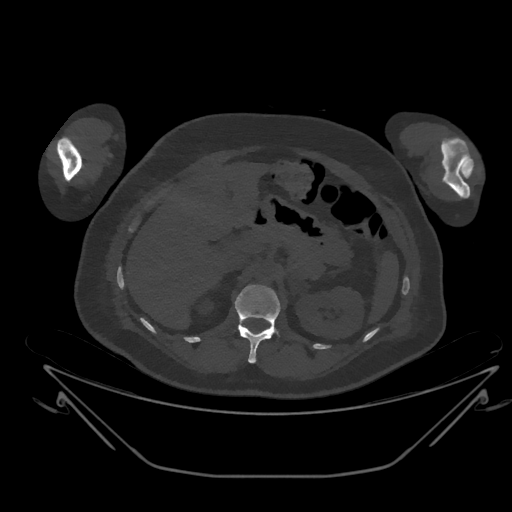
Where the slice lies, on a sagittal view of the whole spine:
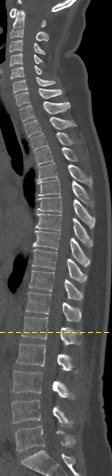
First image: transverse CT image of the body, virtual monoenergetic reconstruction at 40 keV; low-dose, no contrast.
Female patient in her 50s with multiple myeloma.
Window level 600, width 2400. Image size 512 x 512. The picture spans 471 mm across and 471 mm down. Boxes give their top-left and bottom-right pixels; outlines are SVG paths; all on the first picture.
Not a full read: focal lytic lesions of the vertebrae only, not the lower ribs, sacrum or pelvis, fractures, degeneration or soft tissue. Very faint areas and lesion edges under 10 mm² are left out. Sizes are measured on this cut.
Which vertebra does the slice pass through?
This is L1.
The vertebra's cross-section is at x1=235 y1=285 x2=279 y2=362.
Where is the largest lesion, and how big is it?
No focal lytic lesion is marked on this image.